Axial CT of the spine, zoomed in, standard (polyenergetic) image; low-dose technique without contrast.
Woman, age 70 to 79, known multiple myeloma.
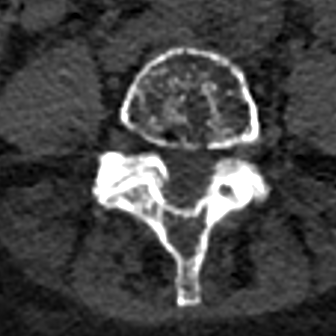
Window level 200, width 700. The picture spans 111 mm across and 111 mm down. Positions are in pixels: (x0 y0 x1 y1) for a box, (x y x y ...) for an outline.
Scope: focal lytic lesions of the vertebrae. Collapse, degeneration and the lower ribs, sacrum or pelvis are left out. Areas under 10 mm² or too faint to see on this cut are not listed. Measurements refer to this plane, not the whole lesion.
The slice lies in the lumbar spine.
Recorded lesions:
3.5 x 2.3 cm osteolytic lesion, seen as 3 separate areas, of which the first was measured, outline (177 54 204 57 230 70 239 82 239 93 248 106 248 122 241 133 235 133 225 123 216 104 216 85 210 73 194 66 182 79 170 77 166 81 165 93 156 94 162 100 162 117 148 114 145 95 154 90 151 80 164 75 168 71 164 63), outline (177 87 186 90 197 88 206 99 209 108 206 125 209 132 205 145 199 142 188 142 179 131 175 139 167 139 160 135 168 128 176 128 187 122 186 114 178 111 185 96 175 96) and (128 99 144 121). Osteolytic lesion, 1.6 x 1.1 cm, at (169 214 203 257).
In all, two osteolytic lesions on this image. Largest: 3.5 x 2.3 cm.